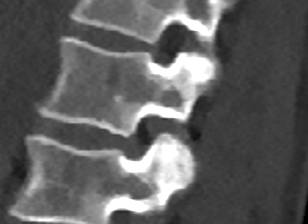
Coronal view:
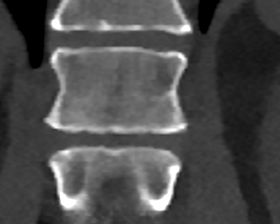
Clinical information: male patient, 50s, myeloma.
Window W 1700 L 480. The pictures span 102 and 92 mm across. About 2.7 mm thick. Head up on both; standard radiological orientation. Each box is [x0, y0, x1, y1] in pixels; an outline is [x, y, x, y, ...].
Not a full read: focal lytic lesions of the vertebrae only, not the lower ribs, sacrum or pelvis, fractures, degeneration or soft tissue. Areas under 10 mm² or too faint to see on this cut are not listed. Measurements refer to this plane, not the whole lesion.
Sagittal and coronal CT close-ups of one vertebra, monoenergetic 40 keV image; low-dose technique without contrast.
Thoracic and lumbar spine.
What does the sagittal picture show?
5 by 4 mm osteolytic lesion, at [106, 72, 117, 84].
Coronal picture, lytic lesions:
Osteolytic lesion, 7 by 4 mm, at [152, 72, 172, 84].
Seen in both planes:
Sagittal [106, 72, 117, 84] matches coronal [152, 72, 172, 84]; AP 4 mm, transverse 7 mm, craniocaudal 4 mm.